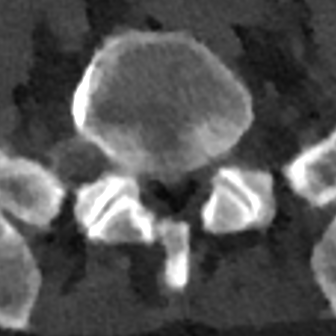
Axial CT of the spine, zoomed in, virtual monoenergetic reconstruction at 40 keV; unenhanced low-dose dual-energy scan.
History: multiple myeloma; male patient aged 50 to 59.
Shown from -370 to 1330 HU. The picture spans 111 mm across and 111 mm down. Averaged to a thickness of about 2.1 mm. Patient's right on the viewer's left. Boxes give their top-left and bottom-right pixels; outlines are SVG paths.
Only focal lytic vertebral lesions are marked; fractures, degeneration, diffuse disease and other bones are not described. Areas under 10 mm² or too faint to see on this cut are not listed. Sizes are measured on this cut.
Region: lumbar spine.
The vertebra's cross-section is at x1=71 y1=32 x2=254 y2=286.
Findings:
[{"label": "lytic lesion", "size": "9 x 7 mm", "location": "x1=155 y1=130 x2=179 y2=152"}]